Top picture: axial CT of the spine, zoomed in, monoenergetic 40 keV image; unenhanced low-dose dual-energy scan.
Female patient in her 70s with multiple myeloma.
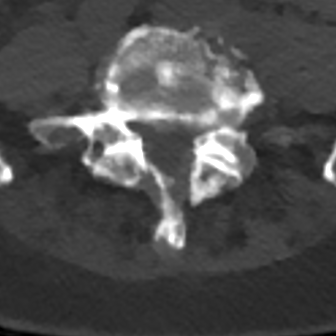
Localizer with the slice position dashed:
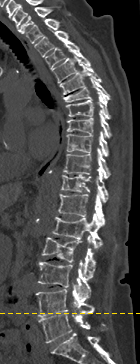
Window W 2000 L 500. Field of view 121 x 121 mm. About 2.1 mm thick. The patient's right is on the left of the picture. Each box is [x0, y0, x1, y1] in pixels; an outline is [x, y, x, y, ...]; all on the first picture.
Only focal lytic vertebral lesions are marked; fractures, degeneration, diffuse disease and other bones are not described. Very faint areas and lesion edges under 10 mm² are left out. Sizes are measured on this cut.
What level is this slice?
Levels in the slice: L4 and L5.
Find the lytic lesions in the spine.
7 x 3 mm osteolytic lesion, at [205, 60, 214, 77].
6 x 4 mm osteolytic lesion, at [213, 43, 228, 53].